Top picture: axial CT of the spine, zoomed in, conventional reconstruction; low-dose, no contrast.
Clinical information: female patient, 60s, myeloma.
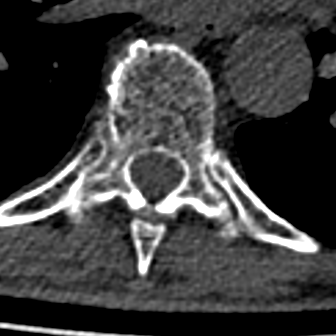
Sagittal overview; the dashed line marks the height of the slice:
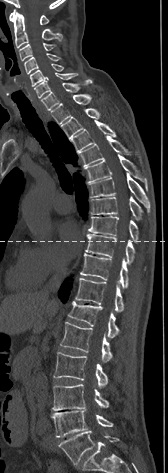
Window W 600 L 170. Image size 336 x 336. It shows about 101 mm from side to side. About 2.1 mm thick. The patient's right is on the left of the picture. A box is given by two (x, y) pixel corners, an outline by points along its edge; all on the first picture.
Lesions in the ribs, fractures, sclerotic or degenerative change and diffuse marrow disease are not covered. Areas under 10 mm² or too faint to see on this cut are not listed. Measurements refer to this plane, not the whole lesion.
Levels in the slice: T8 and T9.
The vertebra's cross-section is at (70, 39)-(237, 236).
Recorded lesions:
[{"label": "focal lytic lesion", "size": "0.6 x 0.5 cm", "location": "(114, 116)-(130, 134)"}]